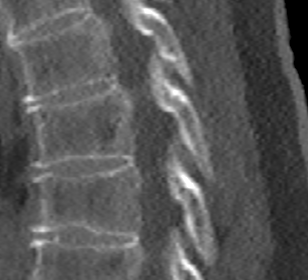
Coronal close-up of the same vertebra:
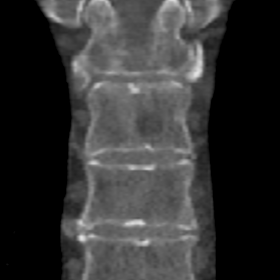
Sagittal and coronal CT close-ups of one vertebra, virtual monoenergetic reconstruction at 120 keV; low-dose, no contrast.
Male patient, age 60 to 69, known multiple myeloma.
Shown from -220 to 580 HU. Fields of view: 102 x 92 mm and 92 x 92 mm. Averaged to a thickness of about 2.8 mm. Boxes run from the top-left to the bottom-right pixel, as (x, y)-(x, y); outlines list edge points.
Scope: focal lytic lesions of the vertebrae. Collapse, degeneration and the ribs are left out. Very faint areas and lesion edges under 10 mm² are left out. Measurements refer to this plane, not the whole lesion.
The pictures show the thoracic spine.
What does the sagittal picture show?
Partly visible osteolytic lesion, at (6, 0)-(26, 24). Osteolytic lesion, 12 x 7 mm, at (94, 105)-(115, 141).
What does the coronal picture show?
14 x 9 mm osteolytic lesion, at (135, 97)-(164, 136).
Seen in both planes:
The lesion at (94, 105)-(115, 141) (sagittal) is the one at (135, 97)-(164, 136) (coronal): 7 mm front to back, 10 mm side to side, 13 mm tall.